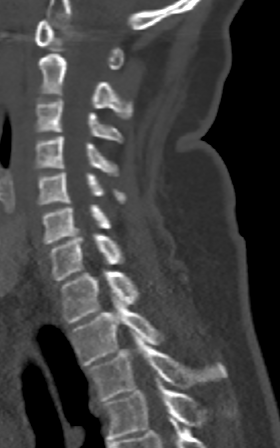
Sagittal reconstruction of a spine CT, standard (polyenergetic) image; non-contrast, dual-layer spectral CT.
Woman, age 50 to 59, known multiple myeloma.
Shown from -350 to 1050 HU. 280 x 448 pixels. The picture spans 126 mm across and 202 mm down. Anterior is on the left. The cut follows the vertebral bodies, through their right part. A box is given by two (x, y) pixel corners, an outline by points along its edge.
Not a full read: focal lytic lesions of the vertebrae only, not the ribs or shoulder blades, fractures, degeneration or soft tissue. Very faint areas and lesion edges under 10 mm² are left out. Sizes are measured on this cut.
Vertebrae in view: C1 to T5.
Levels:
C1: (36, 20)-(122, 68)
C2: (39, 54)-(133, 118)
C3: (36, 99)-(122, 142)
C4: (36, 137)-(118, 174)
C5: (38, 173)-(124, 205)
C6: (42, 205)-(110, 242)
C7: (50, 234)-(120, 279)
T1: (62, 270)-(135, 322)
T2: (70, 298)-(157, 366)
T3: (89, 337)-(225, 400)
T4: (105, 385)-(204, 439)
T5: (109, 419)-(205, 447)
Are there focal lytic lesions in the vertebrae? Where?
Lytic lesion, 9 x 5 mm, at (56, 251)-(67, 270).
Lytic lesion, 6 x 4 mm, at (185, 407)-(194, 419).